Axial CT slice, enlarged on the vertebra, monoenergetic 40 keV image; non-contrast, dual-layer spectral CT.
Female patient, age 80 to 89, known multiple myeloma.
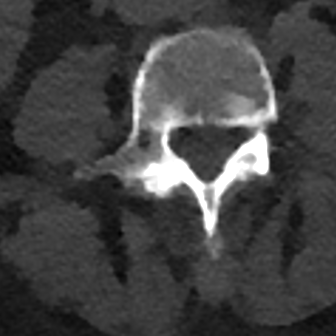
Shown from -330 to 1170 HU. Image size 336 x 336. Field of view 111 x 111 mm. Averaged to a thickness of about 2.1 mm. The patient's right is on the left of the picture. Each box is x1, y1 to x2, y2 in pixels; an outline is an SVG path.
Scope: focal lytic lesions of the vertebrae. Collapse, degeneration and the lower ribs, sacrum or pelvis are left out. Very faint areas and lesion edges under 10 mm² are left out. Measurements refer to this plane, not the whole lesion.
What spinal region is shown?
Lumbar spine.
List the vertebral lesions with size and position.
No lytic lesion was outlined on this cut.